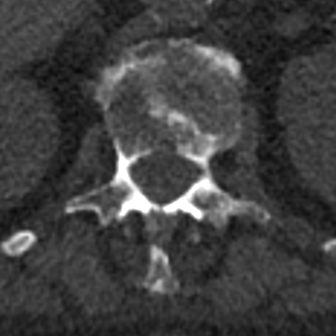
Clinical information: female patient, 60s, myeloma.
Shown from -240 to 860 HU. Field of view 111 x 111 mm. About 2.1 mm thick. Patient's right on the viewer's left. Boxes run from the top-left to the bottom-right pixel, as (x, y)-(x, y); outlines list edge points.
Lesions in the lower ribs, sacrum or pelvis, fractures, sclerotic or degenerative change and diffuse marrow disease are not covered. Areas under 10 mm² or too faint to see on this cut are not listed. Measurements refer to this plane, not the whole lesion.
Axial CT of the spine, zoomed in, conventional reconstruction; low-dose, no contrast.
Region: thoracic and lumbar spine.
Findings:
[{"label": "focal lytic lesion", "size": "10 mm", "location": "(113, 85)-(143, 110)"}]